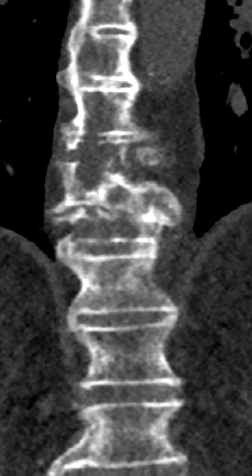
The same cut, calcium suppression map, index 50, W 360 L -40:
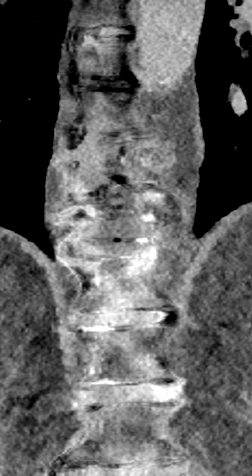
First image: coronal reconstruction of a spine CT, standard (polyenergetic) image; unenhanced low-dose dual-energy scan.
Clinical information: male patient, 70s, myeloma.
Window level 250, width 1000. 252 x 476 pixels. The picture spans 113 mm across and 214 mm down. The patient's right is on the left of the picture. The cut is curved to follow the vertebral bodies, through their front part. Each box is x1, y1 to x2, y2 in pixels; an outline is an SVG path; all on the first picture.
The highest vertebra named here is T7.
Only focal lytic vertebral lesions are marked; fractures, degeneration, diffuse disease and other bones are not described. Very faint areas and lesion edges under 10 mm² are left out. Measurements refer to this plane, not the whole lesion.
Levels shown: T7 to L2.
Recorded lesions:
- 18 mm focal lytic lesion, at x1=78 y1=37 x2=117 y2=70.
- 17 mm focal lytic lesion, at x1=86 y1=93 x2=111 y2=130.
- 21 mm focal lytic lesion, in 3 parts (size of the first), x1=75 y1=150 x2=113 y2=187, x1=70 y1=220 x2=94 y2=237 and x1=132 y1=167 x2=153 y2=180.
- 4 mm focal lytic lesion, at x1=136 y1=366 x2=142 y2=373.